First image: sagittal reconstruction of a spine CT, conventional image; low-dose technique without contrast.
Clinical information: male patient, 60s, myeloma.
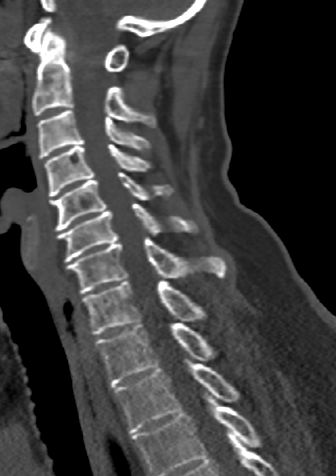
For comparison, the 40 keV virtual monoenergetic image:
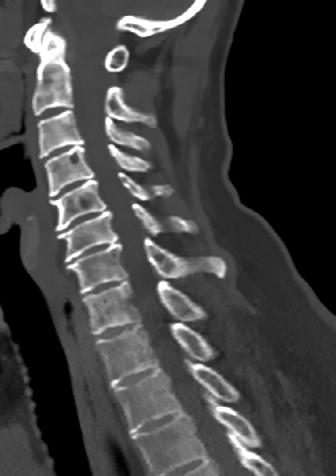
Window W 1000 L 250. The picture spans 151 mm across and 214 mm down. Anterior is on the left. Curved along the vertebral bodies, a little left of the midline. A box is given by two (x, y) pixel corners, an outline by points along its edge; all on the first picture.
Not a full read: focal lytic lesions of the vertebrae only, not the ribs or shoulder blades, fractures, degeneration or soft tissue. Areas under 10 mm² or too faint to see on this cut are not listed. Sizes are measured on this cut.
Vertebrae in view: C1 to T5.
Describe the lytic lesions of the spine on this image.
[{"label": "focal osteolytic lesion", "size": "4 x 3 mm", "location": "(43, 75)-(50, 83)"},
{"label": "focal osteolytic lesion", "size": "5 x 3 mm", "location": "(70, 153)-(77, 163)"},
{"label": "focal osteolytic lesion", "size": "6 x 4 mm", "location": "(80, 197)-(90, 207)"}]